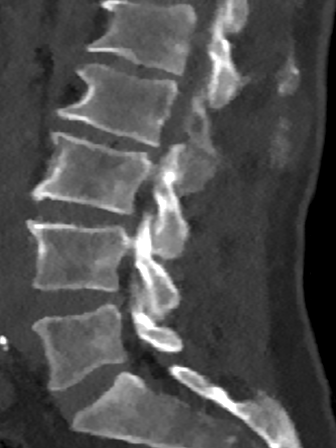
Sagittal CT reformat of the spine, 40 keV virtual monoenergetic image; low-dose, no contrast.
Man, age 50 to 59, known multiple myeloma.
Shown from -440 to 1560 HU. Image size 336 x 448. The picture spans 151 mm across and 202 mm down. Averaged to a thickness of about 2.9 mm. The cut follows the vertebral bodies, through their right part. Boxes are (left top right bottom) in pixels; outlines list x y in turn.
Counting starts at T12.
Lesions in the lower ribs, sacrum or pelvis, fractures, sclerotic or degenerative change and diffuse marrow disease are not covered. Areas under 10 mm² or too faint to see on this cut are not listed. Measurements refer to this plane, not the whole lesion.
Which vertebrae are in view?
Vertebrae in view: T12 to L5.
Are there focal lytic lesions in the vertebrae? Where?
No focal lytic lesion is marked on this image.